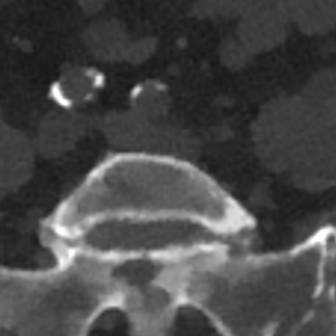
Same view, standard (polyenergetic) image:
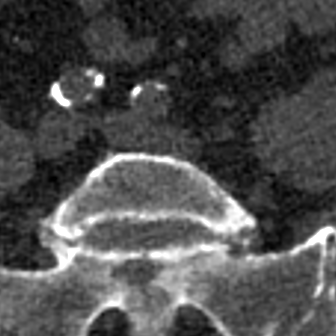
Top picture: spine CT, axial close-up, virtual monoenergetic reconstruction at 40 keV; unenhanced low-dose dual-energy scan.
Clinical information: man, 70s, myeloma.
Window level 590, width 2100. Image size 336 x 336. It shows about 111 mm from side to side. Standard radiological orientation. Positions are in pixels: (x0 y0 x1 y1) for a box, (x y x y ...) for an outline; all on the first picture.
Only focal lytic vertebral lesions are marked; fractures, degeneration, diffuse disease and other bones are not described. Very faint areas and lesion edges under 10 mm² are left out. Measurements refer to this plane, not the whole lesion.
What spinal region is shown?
Lumbar spine.
Level: L5.
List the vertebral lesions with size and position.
- 9 mm focal lytic lesion, at (116 182 138 202).